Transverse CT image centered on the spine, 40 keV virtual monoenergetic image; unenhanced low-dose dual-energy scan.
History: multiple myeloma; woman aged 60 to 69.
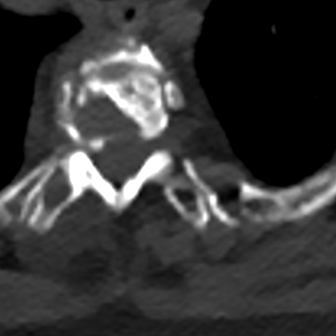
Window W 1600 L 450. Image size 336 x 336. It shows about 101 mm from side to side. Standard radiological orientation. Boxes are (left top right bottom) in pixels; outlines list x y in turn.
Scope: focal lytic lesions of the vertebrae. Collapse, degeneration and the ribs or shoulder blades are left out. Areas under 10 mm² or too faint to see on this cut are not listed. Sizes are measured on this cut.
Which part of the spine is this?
The slice lies in the thoracic spine.
Levels in the slice: T1, T2 and T3.
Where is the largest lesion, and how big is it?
- 16 x 13 mm focal osteolytic lesion, at (73 96 126 138).